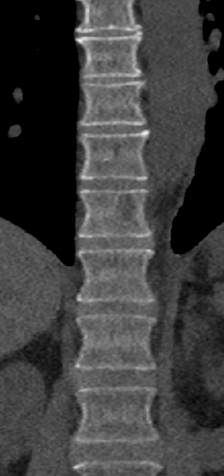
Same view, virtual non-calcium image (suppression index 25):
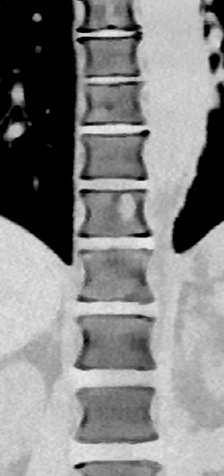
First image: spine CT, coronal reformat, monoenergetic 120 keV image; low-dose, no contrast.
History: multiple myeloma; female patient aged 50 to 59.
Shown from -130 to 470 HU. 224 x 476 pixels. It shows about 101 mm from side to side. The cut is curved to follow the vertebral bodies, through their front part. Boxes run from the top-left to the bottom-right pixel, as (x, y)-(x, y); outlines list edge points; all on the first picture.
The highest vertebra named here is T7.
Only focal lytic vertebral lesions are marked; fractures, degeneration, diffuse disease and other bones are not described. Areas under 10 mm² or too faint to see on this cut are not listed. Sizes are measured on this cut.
Levels shown: T7 to L3.
Recorded lesions:
12 x 8 mm focal osteolytic lesion, outline (124, 194) (131, 196) (135, 206) (129, 220) (124, 220) (118, 209) (118, 203) (121, 200) (120, 197).
In all, one focal osteolytic lesion on this image.